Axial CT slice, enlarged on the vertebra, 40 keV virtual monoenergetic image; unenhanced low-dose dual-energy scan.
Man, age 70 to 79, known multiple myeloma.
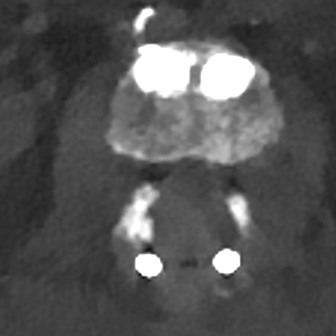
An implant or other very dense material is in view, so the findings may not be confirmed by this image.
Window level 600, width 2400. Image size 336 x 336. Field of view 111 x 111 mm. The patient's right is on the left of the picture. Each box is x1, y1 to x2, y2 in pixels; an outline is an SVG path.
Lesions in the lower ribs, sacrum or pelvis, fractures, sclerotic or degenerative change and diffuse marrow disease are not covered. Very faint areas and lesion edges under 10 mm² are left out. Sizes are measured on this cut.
Lumbar spine.
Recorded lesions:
No focal lytic lesion is marked on this image.